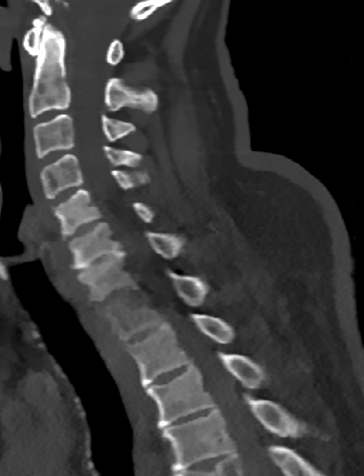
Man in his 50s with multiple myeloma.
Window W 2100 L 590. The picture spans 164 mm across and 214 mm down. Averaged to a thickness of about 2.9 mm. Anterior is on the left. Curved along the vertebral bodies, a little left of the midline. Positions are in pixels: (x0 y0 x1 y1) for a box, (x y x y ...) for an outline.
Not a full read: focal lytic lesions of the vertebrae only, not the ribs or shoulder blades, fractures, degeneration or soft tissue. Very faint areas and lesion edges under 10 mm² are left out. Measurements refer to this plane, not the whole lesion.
Spine CT, sagittal reformat, virtual monoenergetic reconstruction at 40 keV; low-dose technique without contrast.
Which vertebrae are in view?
The image shows C1 to T5.
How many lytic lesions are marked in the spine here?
Three lytic lesions.
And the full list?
Lytic lesion, 6 by 2 mm, at (49 174 56 186).
Lytic lesion, 9 by 8 mm, seen as 2 separate areas, of which the first was measured, (129 290 145 309) and (112 308 129 331).
Lytic lesion, partly visible, at (225 464 237 475).